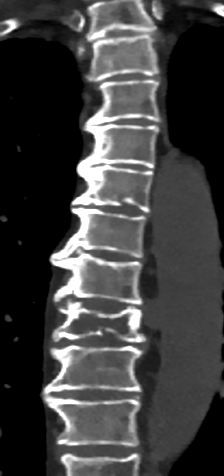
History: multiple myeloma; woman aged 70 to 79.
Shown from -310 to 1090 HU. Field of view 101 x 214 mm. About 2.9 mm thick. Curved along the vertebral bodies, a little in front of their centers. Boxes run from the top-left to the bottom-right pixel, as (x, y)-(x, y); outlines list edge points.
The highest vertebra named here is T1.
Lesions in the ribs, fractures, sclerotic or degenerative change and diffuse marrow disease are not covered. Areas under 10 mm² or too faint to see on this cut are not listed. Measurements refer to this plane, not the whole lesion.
Spine CT, coronal reformat, virtual monoenergetic reconstruction at 40 keV; low-dose, no contrast.
Levels shown: T1 to T11.
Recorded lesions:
- Osteolytic lesion, 10 mm, at (113, 8)-(132, 23).
- Osteolytic lesion, 8 mm, at (133, 187)-(145, 204).
- Osteolytic lesion, 6 mm, at (121, 286)-(130, 297).
- Osteolytic lesion, 29 mm, at (65, 314)-(127, 337).
- Osteolytic lesion, 10 mm, at (105, 351)-(125, 369).
- Osteolytic lesion, partly visible, at (102, 461)-(132, 475).